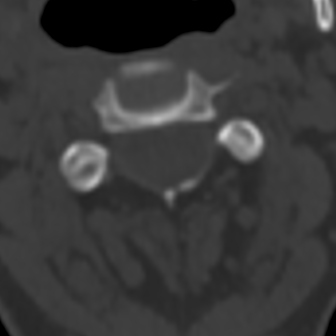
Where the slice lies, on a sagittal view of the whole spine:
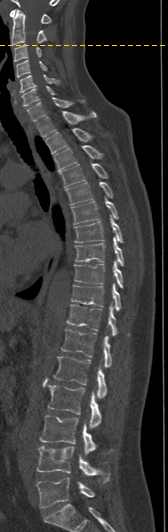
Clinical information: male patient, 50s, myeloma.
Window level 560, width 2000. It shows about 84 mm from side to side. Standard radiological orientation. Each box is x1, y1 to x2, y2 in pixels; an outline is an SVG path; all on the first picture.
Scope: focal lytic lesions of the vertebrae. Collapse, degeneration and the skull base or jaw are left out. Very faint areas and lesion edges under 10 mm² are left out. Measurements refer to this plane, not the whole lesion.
First image: axial CT slice, enlarged on the vertebra, conventional image; low-dose, no contrast.
Levels in the slice: C2 and C3.
C3 lies at x1=59 y1=70 x2=262 y2=204.
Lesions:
No focal lytic lesion is marked on this image.